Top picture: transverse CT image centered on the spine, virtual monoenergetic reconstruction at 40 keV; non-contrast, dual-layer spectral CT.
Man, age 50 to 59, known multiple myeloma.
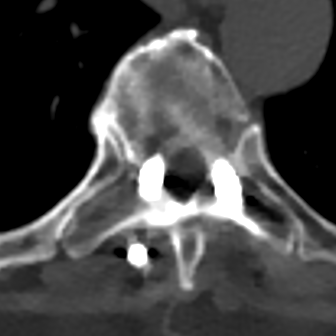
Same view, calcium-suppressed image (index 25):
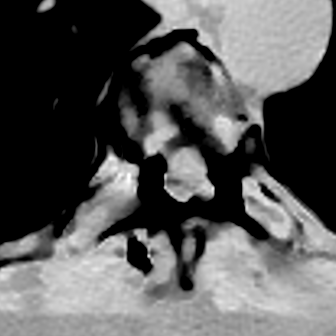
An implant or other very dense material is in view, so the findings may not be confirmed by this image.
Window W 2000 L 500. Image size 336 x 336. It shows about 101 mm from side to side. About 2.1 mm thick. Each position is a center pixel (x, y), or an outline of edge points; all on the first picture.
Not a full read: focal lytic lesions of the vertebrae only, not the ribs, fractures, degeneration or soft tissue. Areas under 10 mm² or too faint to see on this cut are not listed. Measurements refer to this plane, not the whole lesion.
The slice lies in the thoracic spine.
Levels in the slice: T5 and T6.
Findings:
No focal lytic lesion is marked on this image.